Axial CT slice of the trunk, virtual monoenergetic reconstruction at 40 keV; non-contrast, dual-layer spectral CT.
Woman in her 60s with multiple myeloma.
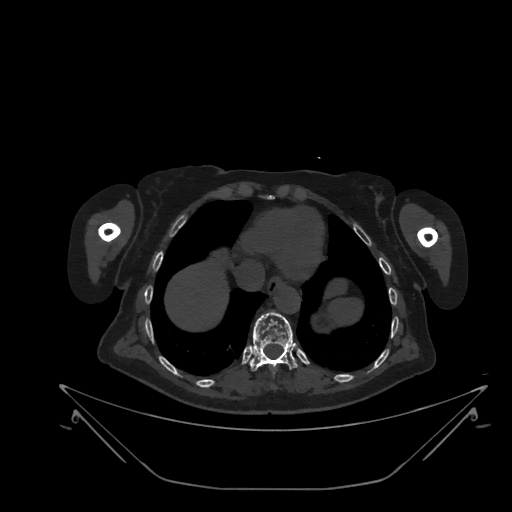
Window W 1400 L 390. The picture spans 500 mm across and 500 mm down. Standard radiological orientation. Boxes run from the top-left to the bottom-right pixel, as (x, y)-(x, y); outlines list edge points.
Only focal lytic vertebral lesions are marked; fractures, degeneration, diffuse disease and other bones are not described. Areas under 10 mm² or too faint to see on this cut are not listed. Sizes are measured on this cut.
Region: thoracic spine.
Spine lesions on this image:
30 x 23 mm lytic lesion, at (259, 316)-(287, 339).
In all, one lytic lesion on this image.